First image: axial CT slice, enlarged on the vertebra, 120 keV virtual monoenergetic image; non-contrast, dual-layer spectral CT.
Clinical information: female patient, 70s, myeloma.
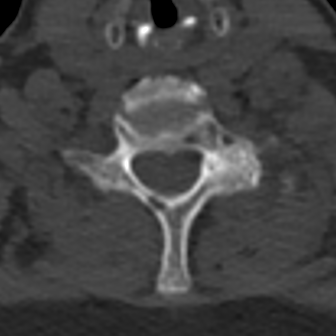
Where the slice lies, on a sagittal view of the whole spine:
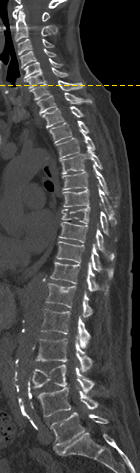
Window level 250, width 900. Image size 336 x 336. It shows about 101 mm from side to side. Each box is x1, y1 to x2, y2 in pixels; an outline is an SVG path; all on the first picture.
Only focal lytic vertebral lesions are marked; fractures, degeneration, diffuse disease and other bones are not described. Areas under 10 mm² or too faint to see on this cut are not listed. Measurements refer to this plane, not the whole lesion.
Levels in the slice: C6 and C7.
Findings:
No focal lytic lesion is marked on this image.